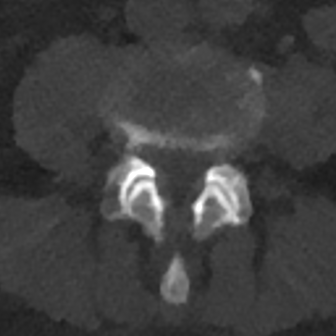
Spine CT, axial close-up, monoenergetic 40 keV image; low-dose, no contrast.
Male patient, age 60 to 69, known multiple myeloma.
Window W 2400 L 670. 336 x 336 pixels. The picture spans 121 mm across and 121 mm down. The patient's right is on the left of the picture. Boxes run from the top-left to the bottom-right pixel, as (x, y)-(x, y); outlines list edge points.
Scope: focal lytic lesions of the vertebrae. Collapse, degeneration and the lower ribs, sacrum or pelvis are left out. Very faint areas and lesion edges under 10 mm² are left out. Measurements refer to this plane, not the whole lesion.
Region: lumbar spine.
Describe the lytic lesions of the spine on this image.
No lytic lesion was outlined on this cut.